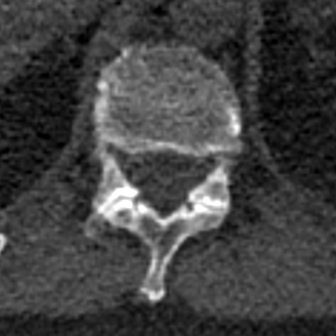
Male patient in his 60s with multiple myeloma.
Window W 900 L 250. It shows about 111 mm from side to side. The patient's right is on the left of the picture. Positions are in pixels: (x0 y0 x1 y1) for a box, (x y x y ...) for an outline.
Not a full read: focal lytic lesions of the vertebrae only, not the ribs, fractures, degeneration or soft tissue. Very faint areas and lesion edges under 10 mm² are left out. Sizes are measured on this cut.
Spine CT, axial close-up, standard (polyenergetic) image; non-contrast, dual-layer spectral CT.
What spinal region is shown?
The slice lies in the thoracic spine.
Levels in the slice: T11 and T12.
Vertebra: (84 45 242 236).
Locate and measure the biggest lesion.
No lytic lesion is recorded on this cut.